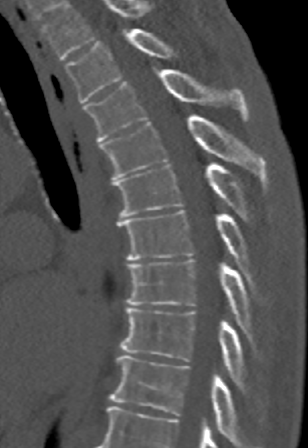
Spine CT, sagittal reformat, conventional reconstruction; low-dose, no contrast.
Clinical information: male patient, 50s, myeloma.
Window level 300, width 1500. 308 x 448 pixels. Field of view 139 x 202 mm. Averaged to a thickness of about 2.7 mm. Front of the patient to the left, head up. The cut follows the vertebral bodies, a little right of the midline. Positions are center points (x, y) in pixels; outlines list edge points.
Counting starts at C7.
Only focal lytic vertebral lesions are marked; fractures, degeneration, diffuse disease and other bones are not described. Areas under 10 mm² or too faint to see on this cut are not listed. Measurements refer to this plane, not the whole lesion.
Vertebrae in view: C7 to T10.
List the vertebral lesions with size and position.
9 x 3 mm osteolytic lesion, at center (152, 331).
10 x 4 mm osteolytic lesion, at center (129, 430).